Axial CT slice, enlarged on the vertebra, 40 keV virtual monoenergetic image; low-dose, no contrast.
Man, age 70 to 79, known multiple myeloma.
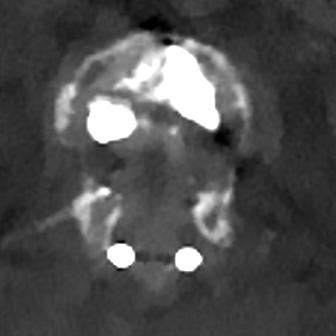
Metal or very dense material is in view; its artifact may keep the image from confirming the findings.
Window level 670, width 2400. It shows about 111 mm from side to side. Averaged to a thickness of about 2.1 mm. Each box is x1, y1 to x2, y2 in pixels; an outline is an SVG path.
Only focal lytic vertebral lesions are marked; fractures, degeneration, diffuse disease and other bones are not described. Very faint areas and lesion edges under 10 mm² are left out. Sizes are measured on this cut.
Region: lumbar spine.
Vertebra: x1=58 y1=34 x2=249 y2=253.
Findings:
No focal lytic lesion is marked on this image.